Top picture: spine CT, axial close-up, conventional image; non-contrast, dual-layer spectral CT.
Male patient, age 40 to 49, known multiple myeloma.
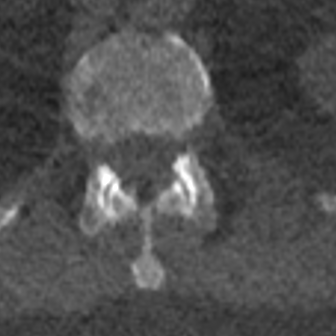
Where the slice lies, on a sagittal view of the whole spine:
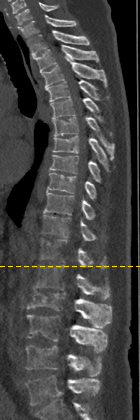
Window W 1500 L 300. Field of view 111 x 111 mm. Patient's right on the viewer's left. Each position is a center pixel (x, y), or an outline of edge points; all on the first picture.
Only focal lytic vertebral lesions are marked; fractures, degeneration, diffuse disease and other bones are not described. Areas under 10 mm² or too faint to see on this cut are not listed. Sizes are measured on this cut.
The slice cuts parts of T12 and L1.
Recorded lesions:
No lytic lesion was outlined on this cut.